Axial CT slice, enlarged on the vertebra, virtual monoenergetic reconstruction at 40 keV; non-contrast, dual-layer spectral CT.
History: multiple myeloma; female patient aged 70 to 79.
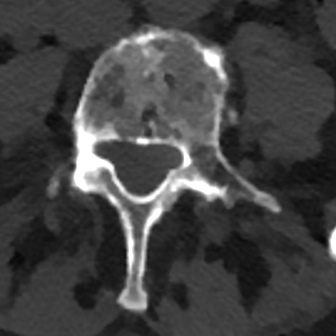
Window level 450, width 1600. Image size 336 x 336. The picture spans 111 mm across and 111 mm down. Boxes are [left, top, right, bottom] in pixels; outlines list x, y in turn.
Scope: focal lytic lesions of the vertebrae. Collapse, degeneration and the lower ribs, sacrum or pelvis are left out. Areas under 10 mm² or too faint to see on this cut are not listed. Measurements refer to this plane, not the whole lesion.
Lumbar spine.
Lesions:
Lytic lesion, 6 by 4 mm, at [110, 92, 123, 107]. Lytic lesion, 6 by 5 mm, at [142, 105, 157, 121].
In all, two lytic lesions on this image.